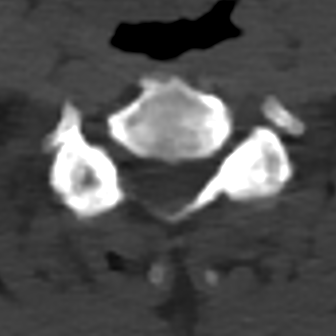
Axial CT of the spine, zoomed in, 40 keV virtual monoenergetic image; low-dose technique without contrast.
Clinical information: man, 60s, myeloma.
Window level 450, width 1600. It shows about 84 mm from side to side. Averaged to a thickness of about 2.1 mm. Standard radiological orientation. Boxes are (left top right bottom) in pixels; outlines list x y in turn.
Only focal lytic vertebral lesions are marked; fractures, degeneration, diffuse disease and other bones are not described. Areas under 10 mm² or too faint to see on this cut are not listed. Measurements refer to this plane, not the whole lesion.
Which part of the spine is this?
The slice lies in the cervical spine.
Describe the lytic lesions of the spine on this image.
No lytic lesion is recorded on this cut.